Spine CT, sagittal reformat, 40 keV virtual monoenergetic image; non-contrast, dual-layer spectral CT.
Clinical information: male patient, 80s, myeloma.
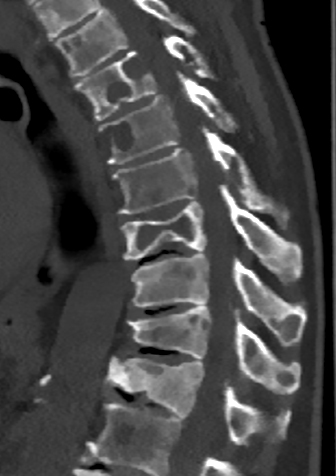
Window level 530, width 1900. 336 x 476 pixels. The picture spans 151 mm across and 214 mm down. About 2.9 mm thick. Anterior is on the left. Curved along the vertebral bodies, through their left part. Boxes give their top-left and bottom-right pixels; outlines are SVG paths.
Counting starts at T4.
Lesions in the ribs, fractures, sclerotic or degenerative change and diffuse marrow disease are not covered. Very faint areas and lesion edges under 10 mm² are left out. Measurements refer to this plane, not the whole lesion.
The image shows T4 to L2.
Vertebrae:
T4: x1=34 y1=0 x2=100 y2=39
T5: x1=55 y1=0 x2=193 y2=76
T6: x1=75 y1=36 x2=210 y2=120
T7: x1=99 y1=74 x2=236 y2=162
T8: x1=112 y1=131 x2=286 y2=222
T9: x1=121 y1=186 x2=302 y2=282
T10: x1=133 y1=255 x2=305 y2=345
T11: x1=130 y1=306 x2=299 y2=391
T12: x1=107 y1=357 x2=289 y2=443
L1: x1=88 y1=404 x2=236 y2=475
L2: x1=75 y1=470 x2=107 y2=475
Findings:
Focal lytic lesion, 12 x 9 mm, at x1=107 y1=82 x2=130 y2=102. 11 x 10 mm focal lytic lesion, at x1=122 y1=58 x2=145 y2=81. 14 x 12 mm focal lytic lesion, at x1=104 y1=121 x2=132 y2=150. Focal lytic lesion, 26 x 12 mm, outline M180 217H186L189 220L191 224L189 228L191 239L169 229H162L144 248H138V240L136 237L143 225L165 226L177 221Z. Focal lytic lesion, 5 x 4 mm, at x1=184 y1=269 x2=193 y2=278. 11 x 8 mm focal lytic lesion, at x1=114 y1=423 x2=134 y2=445.
Summary: six focal lytic lesions. Largest: 26 x 12 mm.